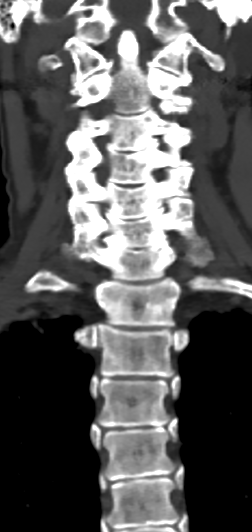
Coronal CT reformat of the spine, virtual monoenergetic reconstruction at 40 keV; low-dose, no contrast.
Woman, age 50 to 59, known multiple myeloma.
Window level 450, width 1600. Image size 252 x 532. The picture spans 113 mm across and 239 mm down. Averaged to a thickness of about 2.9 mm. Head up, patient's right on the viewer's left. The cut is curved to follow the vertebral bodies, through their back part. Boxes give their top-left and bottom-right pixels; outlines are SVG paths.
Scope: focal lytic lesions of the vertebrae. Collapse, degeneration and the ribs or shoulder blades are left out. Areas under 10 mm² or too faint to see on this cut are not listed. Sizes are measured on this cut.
Vertebrae in view: C1 to T6.
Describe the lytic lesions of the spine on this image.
No lytic lesion is recorded on this cut.